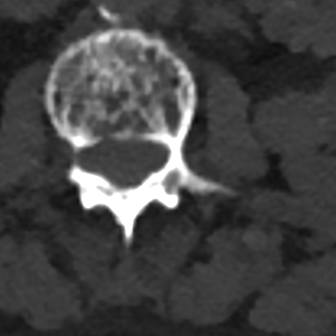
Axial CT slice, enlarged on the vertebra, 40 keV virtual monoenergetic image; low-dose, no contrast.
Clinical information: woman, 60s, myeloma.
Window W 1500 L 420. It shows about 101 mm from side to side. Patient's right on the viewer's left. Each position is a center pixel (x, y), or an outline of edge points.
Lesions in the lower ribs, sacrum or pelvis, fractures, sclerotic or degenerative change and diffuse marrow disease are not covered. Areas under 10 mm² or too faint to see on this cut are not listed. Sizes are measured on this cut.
The slice lies in the lumbar spine.
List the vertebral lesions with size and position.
[{"label": "lytic lesion", "size": "25 x 8 mm", "location": "in 4 parts (size of the first), outline (147, 49) (152, 49) (154, 59) (157, 62) (165, 62) (167, 72) (177, 77) (177, 85) (167, 90) (176, 101) (180, 112) (180, 118) (173, 129) (168, 127) (162, 106) (165, 93) (156, 92) (153, 87) (158, 76) (145, 62), outline (134, 111) (137, 111) (147, 124) (144, 132) (137, 132) (133, 126) (124, 126) (106, 136) (94, 135) (93, 129) (99, 122) (108, 121) (113, 124) (124, 114), center (114, 100) and center (74, 110)"}]